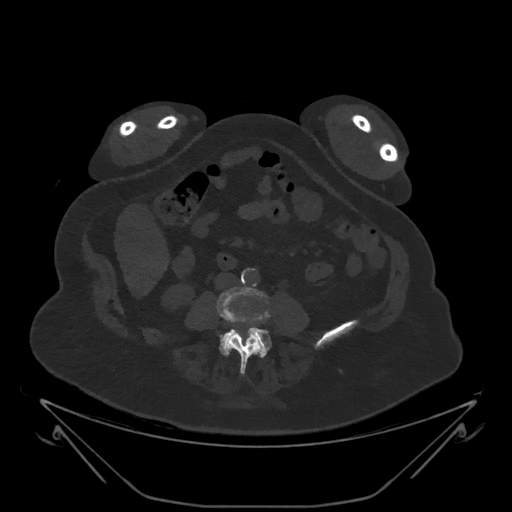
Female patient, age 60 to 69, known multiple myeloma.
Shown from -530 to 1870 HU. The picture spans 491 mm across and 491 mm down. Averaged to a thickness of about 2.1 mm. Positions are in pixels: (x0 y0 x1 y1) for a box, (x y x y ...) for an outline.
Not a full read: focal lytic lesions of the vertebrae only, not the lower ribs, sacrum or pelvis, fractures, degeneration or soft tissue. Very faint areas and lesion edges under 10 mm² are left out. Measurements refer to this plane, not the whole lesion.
Transverse CT image of the body, virtual monoenergetic reconstruction at 40 keV; non-contrast, dual-layer spectral CT.
The slice lies in the lumbar spine.
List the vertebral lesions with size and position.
No lytic lesion was outlined on this cut.